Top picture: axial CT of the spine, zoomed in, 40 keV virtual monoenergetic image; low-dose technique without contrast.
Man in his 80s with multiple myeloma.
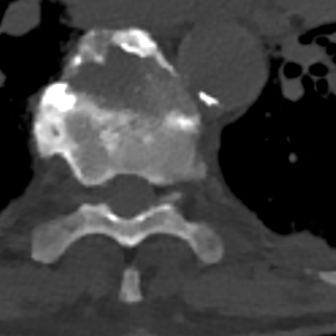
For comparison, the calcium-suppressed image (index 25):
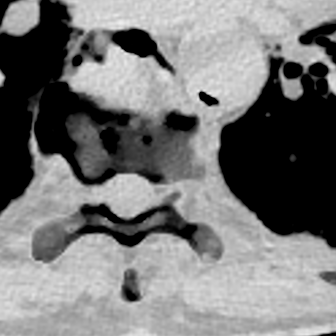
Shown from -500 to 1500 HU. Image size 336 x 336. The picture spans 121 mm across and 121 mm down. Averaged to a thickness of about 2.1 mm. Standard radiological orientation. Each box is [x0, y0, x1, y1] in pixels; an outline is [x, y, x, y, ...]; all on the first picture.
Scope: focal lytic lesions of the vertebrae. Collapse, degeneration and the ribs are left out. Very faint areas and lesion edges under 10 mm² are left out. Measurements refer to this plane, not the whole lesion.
Thoracic spine.
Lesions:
No focal lytic lesion is marked on this image.